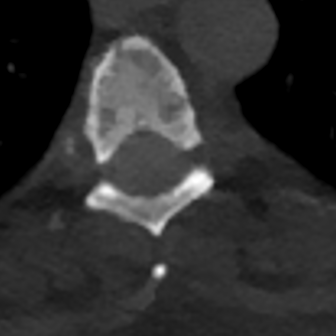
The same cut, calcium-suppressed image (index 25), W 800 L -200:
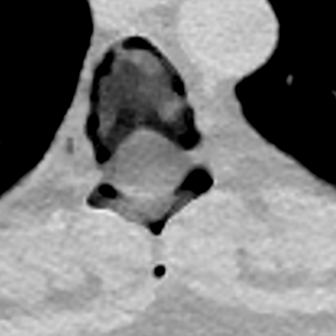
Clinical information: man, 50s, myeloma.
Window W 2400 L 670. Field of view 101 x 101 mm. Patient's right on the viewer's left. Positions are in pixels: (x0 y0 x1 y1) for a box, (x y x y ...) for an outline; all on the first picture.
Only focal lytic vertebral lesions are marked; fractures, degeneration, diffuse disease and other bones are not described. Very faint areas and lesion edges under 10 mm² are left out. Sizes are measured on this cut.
Top picture: spine CT, axial close-up, 40 keV virtual monoenergetic image; low-dose, no contrast.
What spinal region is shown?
Region: thoracic spine.
The vertebra's cross-section is at (83 37 212 234).
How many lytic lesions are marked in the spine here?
Two focal osteolytic lesions.
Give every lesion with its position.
Focal osteolytic lesion, 5 mm, at (103 108 115 123).
Focal osteolytic lesion, 6 mm, at (161 105 179 120).